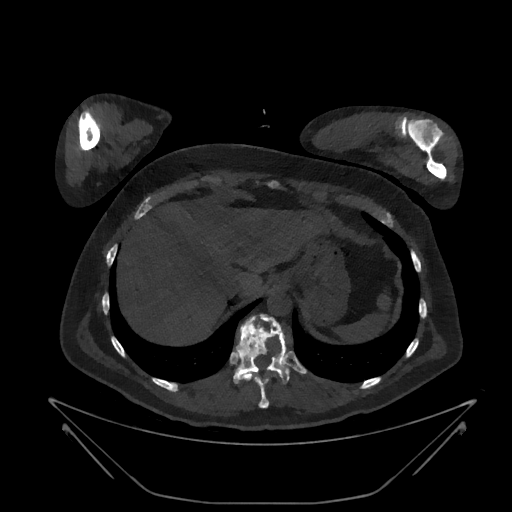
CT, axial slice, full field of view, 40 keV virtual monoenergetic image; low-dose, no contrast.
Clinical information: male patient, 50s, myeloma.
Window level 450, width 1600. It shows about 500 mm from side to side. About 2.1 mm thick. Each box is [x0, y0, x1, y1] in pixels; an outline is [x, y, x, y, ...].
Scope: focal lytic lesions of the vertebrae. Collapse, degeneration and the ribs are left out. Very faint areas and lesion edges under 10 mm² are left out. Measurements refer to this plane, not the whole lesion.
The slice lies in the thoracic spine.
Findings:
- 1.0 x 0.6 cm focal lytic lesion, at [244, 359, 250, 367].
- 1.9 x 1.3 cm focal lytic lesion, at [253, 316, 270, 331].
- 2.2 x 1.6 cm focal lytic lesion, at [265, 335, 281, 357].